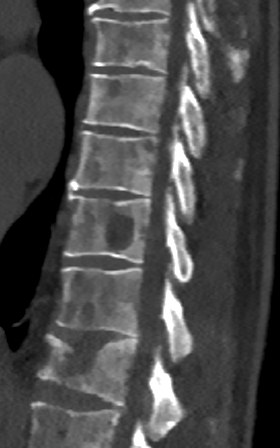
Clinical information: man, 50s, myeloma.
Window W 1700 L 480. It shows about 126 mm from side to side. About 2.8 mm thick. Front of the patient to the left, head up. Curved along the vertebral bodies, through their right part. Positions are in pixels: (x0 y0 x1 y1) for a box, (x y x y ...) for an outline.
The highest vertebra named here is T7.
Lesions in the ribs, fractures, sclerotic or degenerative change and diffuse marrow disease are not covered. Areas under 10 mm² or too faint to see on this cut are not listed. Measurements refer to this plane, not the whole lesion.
Sagittal reconstruction of a spine CT, virtual monoenergetic reconstruction at 40 keV; unenhanced low-dose dual-energy scan.
Vertebrae in view: T7 to L2.
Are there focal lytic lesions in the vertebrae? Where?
| Finding | Size | Location |
|---|---|---|
| focal osteolytic lesion | 6 x 3 mm | (118 44 125 57) |
| focal osteolytic lesion | 8 x 4 mm | (110 80 119 96) |
| focal osteolytic lesion | 5 x 4 mm | (145 140 153 150) |
| focal osteolytic lesion | 22 x 12 mm | (106 205 133 252) |
| focal osteolytic lesion | 8 x 5 mm | (83 303 93 320) |
| focal osteolytic lesion | 18 x 11 mm | (60 352 94 376) |
| focal osteolytic lesion | 7 x 5 mm | (56 428 67 442) |